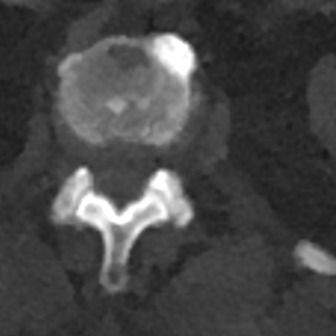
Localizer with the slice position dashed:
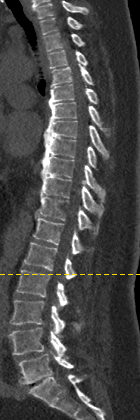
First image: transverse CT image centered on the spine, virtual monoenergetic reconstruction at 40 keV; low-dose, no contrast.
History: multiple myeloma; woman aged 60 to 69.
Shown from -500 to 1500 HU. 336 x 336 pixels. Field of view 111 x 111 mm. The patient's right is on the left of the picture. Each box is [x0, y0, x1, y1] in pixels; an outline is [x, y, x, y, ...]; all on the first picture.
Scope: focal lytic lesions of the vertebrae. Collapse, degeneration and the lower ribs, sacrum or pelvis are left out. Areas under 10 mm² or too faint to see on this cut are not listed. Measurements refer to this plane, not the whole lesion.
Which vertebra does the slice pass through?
Levels in the slice: L1 and L2.
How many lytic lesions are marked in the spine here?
Two osteolytic lesions.
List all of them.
- 5 x 4 mm osteolytic lesion, at [108, 268, 119, 283].
- 14 x 9 mm osteolytic lesion, at [108, 44, 149, 70].